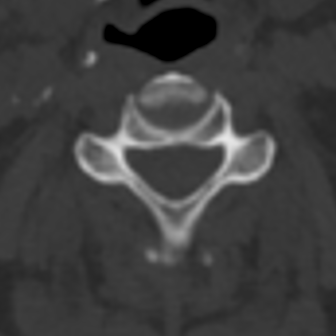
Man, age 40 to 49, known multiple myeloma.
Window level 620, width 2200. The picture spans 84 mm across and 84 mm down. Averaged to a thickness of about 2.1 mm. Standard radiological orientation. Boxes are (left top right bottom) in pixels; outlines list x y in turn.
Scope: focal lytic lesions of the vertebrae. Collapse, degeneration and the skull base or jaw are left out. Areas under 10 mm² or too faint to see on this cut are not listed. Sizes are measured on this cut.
Axial CT slice, enlarged on the vertebra, conventional image; low-dose, no contrast.
The slice lies in the cervical spine.
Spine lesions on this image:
No lytic lesion is recorded on this cut.